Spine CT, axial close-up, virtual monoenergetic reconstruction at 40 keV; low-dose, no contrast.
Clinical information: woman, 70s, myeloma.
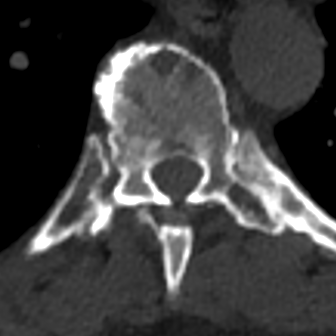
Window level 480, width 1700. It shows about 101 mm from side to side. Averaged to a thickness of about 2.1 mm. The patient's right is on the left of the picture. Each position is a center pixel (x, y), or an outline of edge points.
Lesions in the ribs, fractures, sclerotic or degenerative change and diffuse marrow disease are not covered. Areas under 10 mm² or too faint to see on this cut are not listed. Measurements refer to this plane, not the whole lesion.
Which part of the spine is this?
Thoracic spine.
The slice cuts parts of T9 and T10.
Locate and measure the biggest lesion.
9 x 7 mm focal lytic lesion, at center (164, 63).
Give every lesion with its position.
6 x 3 mm focal lytic lesion, at center (137, 98).
9 x 7 mm focal lytic lesion, at center (164, 63).
7 x 4 mm focal lytic lesion, at center (178, 144).
6 x 3 mm focal lytic lesion, at center (191, 71).